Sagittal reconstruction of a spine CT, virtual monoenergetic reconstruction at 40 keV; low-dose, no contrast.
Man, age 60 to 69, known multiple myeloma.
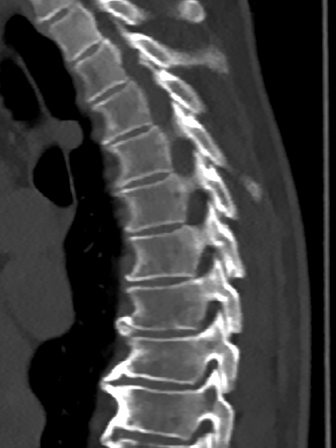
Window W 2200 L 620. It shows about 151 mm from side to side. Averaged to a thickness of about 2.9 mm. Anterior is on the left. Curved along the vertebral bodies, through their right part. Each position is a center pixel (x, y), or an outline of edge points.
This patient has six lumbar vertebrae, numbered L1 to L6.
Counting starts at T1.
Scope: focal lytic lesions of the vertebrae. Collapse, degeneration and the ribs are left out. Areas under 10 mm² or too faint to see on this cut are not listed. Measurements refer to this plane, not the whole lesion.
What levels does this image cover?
Vertebrae in view: T1 to T11.
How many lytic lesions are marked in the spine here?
Four lytic lesions.
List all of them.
Lytic lesion, 9 by 4 mm, at center (91, 74).
Lytic lesion, 6 by 5 mm, at center (147, 165).
Lytic lesion, 12 by 7 mm, at center (157, 262).
Lytic lesion, partly visible, at center (141, 445).